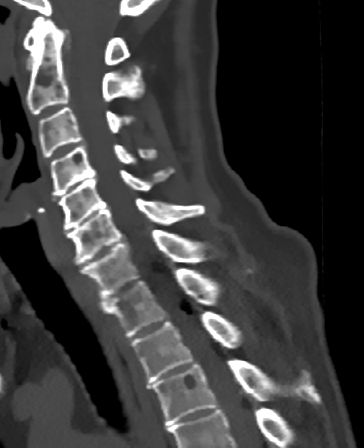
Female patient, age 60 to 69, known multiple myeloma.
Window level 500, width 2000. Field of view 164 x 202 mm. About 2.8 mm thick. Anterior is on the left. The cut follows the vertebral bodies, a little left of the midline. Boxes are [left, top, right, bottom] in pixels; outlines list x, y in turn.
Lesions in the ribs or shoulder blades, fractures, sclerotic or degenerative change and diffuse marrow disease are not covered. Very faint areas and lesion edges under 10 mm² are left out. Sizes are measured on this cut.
Spine CT, sagittal reformat, 40 keV virtual monoenergetic image; low-dose technique without contrast.
Levels shown: C1 to T4.
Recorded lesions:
0.9 x 0.8 cm osteolytic lesion, at [35, 69, 52, 86]. 0.5 x 0.4 cm osteolytic lesion, at [72, 153, 81, 163]. 1.1 x 0.5 cm osteolytic lesion, at [118, 300, 135, 320]. Osteolytic lesion, 0.6 x 0.5 cm, at [184, 375, 196, 388].
Total: four osteolytic lesions. Largest: 1.1 x 0.5 cm.